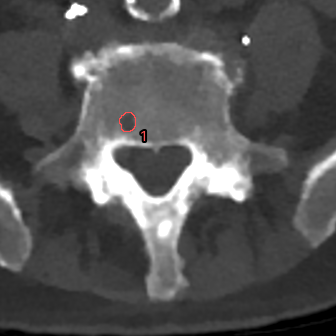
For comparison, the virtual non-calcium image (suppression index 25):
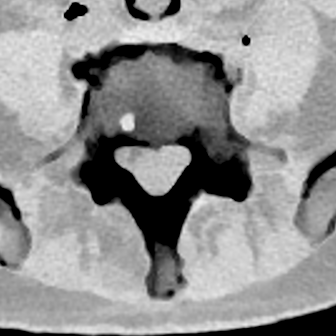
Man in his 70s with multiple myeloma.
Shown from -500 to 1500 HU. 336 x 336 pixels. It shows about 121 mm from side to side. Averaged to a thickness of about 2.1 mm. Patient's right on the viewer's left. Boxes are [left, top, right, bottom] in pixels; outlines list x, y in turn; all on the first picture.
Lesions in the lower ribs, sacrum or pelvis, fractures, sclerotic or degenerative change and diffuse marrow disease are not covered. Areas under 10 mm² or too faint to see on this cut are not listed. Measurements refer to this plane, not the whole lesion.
Top picture: axial CT slice, enlarged on the vertebra, 40 keV virtual monoenergetic image; low-dose technique without contrast.
Region: lumbar spine.
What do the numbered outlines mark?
1. Lytic lesion, 7 x 5 mm, at [120, 113, 134, 130].